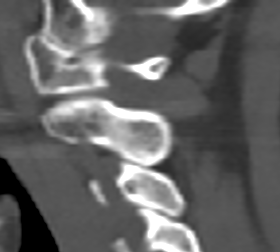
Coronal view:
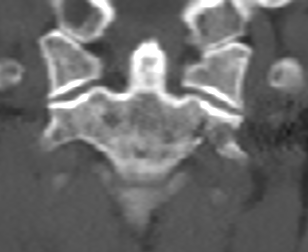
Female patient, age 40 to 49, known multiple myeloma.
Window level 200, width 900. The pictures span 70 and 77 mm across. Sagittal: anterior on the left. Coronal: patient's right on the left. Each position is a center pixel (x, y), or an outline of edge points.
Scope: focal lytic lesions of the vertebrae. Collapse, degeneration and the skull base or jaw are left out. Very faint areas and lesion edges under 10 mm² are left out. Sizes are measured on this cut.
Two enlarged CT reformats of a vertebra, sagittal then coronal, monoenergetic 80 keV image; low-dose technique without contrast.
Region: cervical spine.
Centered on C2. Neighbors in view: C1, C3 and C4.
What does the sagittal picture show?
- Lytic lesion, 11 x 4 mm, at center (73, 128).
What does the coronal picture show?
- Lytic lesion, 9 x 4 mm, outline (99, 94) (117, 111) (116, 124) (110, 125) (103, 120) (106, 111) (103, 103) (96, 99).